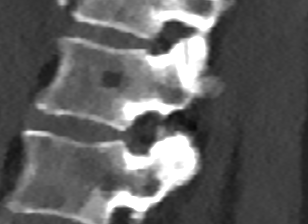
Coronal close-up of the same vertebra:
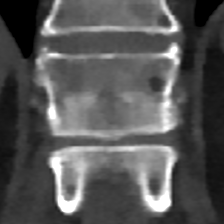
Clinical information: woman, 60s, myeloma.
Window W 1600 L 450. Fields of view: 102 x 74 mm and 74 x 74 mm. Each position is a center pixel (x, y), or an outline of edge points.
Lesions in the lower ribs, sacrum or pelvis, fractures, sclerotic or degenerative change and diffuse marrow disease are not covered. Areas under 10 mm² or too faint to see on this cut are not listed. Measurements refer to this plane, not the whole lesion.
Spine CT, one level in sagittal and coronal reformats, virtual monoenergetic reconstruction at 40 keV; low-dose technique without contrast.
The pictures show the thoracic and lumbar spine.
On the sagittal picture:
Partly shown lytic lesion, at center (203, 5). Lytic lesion, 8 mm, at center (112, 78). 7 mm lytic lesion, at center (108, 181).
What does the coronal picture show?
Lytic lesion, 4 mm, at center (163, 21). Lytic lesion, 8 mm, at center (72, 81). Lytic lesion, 6 mm, at center (155, 84). 4 mm lytic lesion, at center (152, 185).
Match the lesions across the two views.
The lesion at center (112, 78) (sagittal) is the one at center (155, 84) (coronal): 7 mm front to back, 4 mm side to side, 5 mm tall.
The lesion at center (108, 181) (sagittal) is the one at center (152, 185) (coronal): 7 mm front to back, 2 mm side to side, 6 mm tall.